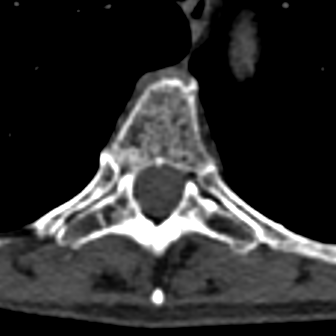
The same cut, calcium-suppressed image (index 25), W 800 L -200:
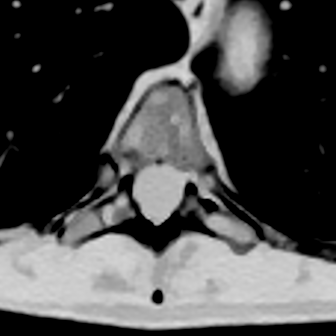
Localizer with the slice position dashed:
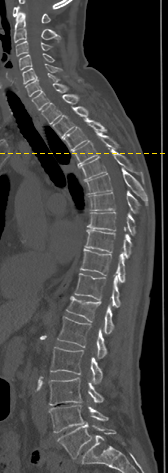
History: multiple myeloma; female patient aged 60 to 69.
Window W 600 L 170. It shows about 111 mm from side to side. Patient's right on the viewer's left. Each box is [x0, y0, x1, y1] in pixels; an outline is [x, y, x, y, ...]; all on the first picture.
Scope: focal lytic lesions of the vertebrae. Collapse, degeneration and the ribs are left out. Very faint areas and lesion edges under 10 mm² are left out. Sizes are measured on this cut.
Top picture: axial CT slice, enlarged on the vertebra, conventional image; non-contrast, dual-layer spectral CT.
The slice cuts parts of T4 and T5.
Recorded lesions:
- Focal lytic lesion, 13 mm, seen as 2 separate areas, of which the first was measured, outline [137, 116, 144, 116, 151, 120, 143, 124, 143, 132, 137, 136, 140, 146, 138, 148, 130, 145, 123, 148, 121, 143, 133, 119] and [151, 92, 165, 103].